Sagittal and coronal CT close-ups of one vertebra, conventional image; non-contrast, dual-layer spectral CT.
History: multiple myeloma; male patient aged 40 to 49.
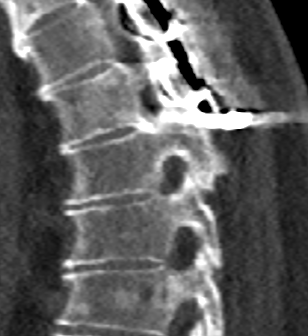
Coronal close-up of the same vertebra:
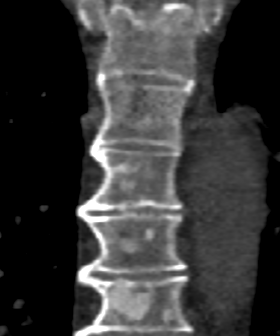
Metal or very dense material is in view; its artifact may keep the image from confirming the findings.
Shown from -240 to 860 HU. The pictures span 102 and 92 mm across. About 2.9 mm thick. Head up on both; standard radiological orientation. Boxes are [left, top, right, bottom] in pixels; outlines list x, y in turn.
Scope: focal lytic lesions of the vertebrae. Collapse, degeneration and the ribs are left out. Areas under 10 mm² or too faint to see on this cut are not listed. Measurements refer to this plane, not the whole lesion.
Region: thoracic spine.
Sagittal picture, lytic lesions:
5 by 4 mm focal lytic lesion, at [139, 286, 153, 301].
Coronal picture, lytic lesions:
9 by 5 mm focal lytic lesion, at [129, 87, 148, 112].